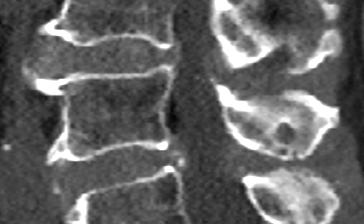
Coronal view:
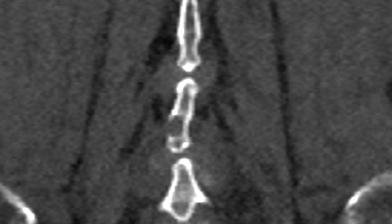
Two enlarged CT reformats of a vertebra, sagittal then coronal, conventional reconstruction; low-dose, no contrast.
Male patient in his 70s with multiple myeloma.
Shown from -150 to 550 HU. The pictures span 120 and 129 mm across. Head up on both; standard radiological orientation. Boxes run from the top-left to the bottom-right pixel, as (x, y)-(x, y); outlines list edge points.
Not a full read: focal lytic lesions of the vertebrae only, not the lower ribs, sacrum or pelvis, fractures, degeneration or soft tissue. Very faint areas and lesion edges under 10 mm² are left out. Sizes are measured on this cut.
The pictures show the lumbar spine.
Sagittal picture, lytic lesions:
- Focal lytic lesion, 6 x 4 mm, at (279, 125)-(292, 143).
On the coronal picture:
- Focal lytic lesion, 6 x 4 mm, at (169, 118)-(182, 135).
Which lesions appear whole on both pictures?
Sagittal (279, 125)-(292, 143) matches coronal (169, 118)-(182, 135); AP 4 mm, transverse 4 mm, craniocaudal 6 mm.